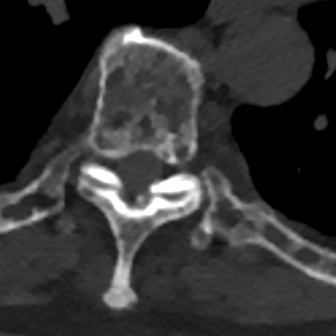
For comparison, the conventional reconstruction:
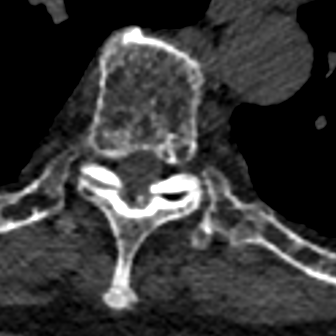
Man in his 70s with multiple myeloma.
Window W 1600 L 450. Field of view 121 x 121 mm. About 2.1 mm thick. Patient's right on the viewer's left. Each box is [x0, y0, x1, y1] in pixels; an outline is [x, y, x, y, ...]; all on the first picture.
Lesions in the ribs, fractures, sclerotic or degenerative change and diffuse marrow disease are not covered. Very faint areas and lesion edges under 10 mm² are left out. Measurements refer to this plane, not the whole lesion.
Top picture: axial CT of the spine, zoomed in, monoenergetic 40 keV image; non-contrast, dual-layer spectral CT.
Thoracic spine.
The slice cuts parts of T9 and T10.
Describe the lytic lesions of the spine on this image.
- 1.4 x 1.0 cm osteolytic lesion, in 5 parts (size of the first), [155, 98, 183, 132], [105, 68, 123, 102], [135, 70, 152, 83], [176, 77, 188, 89] and [154, 52, 164, 64].
- 0.8 x 0.5 cm osteolytic lesion, at [109, 112, 129, 127].
- 0.5 x 0.4 cm osteolytic lesion, at [176, 147, 188, 157].